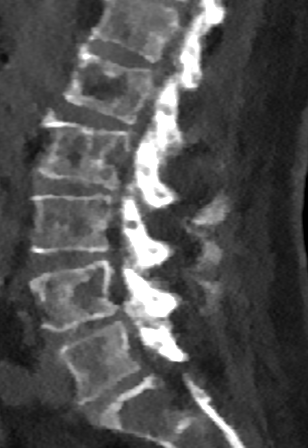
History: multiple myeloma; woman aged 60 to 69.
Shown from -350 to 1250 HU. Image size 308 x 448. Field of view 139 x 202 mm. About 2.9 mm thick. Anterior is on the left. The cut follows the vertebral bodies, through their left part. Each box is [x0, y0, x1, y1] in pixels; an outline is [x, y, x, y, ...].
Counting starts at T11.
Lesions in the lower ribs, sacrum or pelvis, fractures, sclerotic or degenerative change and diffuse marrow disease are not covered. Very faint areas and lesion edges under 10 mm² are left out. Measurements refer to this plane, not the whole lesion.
Spine CT, sagittal reformat, 40 keV virtual monoenergetic image; low-dose, no contrast.
Vertebrae in view: T11 to L5.
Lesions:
Focal lytic lesion, 29 x 18 mm, outline [90, 64, 97, 65, 101, 69, 99, 72, 108, 80, 116, 79, 123, 73, 127, 75, 125, 93, 138, 95, 133, 110, 125, 114, 117, 114, 115, 110, 121, 103, 120, 97, 98, 99, 82, 93, 87, 74, 85, 70].
Focal lytic lesion, 16 x 8 mm, seen as 3 separate areas, of which the first was measured, [65, 136, 85, 168], [104, 144, 123, 165] and [93, 137, 107, 152].
Focal lytic lesion, 11 x 8 mm, seen as 2 separate areas, of which the first was measured, [69, 214, 90, 235] and [42, 211, 66, 227].
Focal lytic lesion, 20 x 12 mm, seen as 2 separate areas, of which the first was measured, [72, 268, 103, 308] and [46, 279, 55, 294].
Focal lytic lesion, 16 x 8 mm, outline [76, 347, 80, 349, 83, 356, 89, 353, 94, 354, 101, 367, 101, 372, 98, 375, 91, 372, 90, 369, 83, 367, 79, 358, 74, 358, 79, 354, 76, 351].